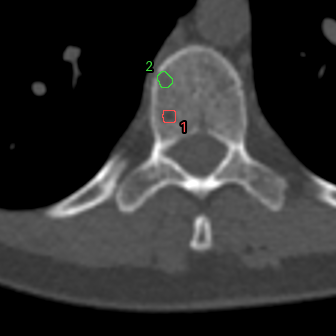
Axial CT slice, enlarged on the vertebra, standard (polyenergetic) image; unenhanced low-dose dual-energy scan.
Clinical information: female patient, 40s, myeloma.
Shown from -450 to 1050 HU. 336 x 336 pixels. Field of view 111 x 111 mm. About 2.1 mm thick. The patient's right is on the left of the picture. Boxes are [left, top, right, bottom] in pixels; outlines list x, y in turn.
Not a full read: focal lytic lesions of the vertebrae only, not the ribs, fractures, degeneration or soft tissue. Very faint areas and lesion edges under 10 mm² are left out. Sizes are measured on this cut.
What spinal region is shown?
Region: thoracic spine.
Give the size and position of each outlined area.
1. Osteolytic lesion, 5 x 3 mm, at [163, 111, 174, 121].
2. Osteolytic lesion, 5 x 4 mm, at [158, 72, 171, 86].